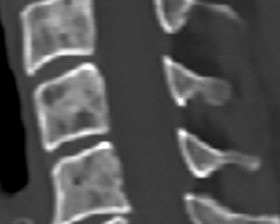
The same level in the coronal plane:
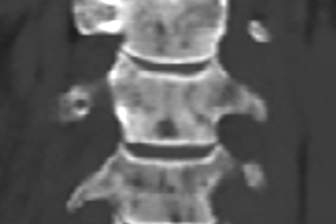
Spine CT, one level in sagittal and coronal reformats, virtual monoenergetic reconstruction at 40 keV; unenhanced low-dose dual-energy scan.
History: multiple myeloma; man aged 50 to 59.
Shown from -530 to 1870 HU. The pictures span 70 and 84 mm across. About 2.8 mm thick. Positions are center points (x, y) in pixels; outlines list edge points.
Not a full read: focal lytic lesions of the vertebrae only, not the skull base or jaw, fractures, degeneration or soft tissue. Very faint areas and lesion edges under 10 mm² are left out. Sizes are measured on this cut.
The pictures show the cervical spine.
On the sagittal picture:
Osteolytic lesion, 5 by 4 mm, at center (84, 120).
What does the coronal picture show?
Osteolytic lesion, 5 by 4 mm, at center (167, 127).
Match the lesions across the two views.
Sagittal center (84, 120) matches coronal center (167, 127); AP 5 mm, transverse 4 mm, craniocaudal 4 mm.